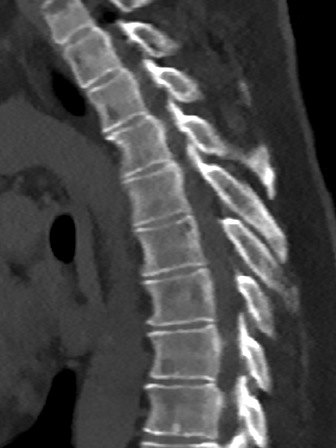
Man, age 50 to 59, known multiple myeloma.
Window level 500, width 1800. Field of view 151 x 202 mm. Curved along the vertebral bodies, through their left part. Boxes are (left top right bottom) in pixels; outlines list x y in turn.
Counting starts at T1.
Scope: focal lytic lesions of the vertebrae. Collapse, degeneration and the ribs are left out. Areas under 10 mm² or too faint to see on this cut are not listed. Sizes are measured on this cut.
Spine CT, sagittal reformat, monoenergetic 40 keV image; non-contrast, dual-layer spectral CT.
Vertebrae in view: T1 to T10.
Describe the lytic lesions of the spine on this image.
[{"label": "osteolytic lesion", "size": "partly visible", "location": "(49 0 67 12)"},
{"label": "osteolytic lesion", "size": "0.7 x 0.4 cm", "location": "(107 107 117 118)"},
{"label": "osteolytic lesion", "size": "0.9 x 0.5 cm", "location": "(192 283 202 302)"},
{"label": "osteolytic lesion", "size": "0.7 x 0.6 cm", "location": "(161 360 173 373)"}]